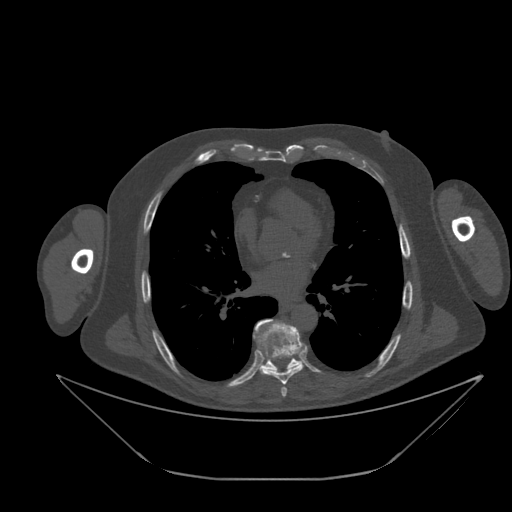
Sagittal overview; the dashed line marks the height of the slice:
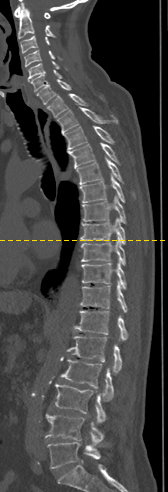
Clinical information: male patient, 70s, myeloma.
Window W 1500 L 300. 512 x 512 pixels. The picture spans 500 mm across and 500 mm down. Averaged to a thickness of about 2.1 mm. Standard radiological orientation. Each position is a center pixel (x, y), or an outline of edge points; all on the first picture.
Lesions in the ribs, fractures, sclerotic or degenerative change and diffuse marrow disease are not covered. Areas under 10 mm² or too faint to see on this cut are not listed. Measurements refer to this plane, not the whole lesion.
First image: transverse CT image of the body, conventional image; low-dose technique without contrast.
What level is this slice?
Levels in the slice: T7, T8 and T9.
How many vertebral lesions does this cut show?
No lytic lesion is recorded on this cut.